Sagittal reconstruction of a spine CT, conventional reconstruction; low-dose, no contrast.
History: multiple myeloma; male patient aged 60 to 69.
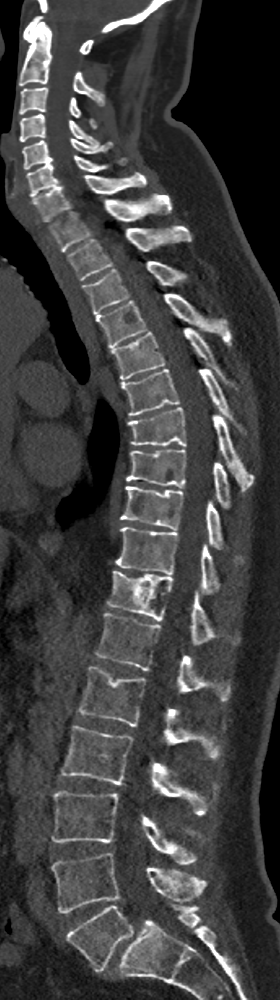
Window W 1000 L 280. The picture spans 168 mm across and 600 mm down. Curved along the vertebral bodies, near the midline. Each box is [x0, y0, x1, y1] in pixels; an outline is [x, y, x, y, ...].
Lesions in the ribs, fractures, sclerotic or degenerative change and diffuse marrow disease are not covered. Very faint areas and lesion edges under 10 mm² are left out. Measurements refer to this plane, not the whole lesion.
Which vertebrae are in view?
The image shows C1 to L5.
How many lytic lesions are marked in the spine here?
Five focal lytic lesions.
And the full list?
- 9 mm focal lytic lesion, at [123, 312, 137, 323].
- 7 mm focal lytic lesion, at [165, 469, 173, 479].
- 12 mm focal lytic lesion, at [131, 495, 144, 512].
- 21 mm focal lytic lesion, at [149, 580, 166, 614].
- 7 mm focal lytic lesion, at [96, 867, 106, 873].